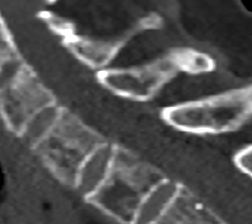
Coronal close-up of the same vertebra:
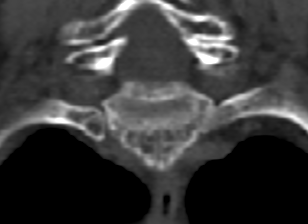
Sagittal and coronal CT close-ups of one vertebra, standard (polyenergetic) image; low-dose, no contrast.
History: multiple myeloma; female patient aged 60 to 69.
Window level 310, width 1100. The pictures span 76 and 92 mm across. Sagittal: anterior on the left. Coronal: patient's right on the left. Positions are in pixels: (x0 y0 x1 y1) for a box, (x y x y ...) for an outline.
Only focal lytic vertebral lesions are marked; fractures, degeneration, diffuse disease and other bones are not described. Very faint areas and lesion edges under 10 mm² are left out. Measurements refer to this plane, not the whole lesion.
Cervical and thoracic spine.
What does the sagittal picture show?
| Finding | Size | Location |
|---|---|---|
| osteolytic lesion | 6 x 5 mm | (4 101 19 120) |
| osteolytic lesion | 12 x 9 mm | (102 179 136 219) |
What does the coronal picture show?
| Finding | Size | Location |
|---|---|---|
| osteolytic lesion | 6 x 4 mm | (141 136 157 153) |